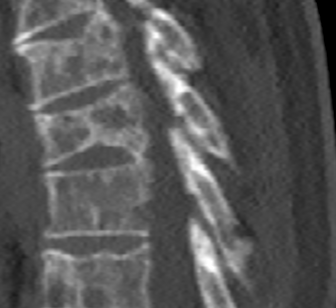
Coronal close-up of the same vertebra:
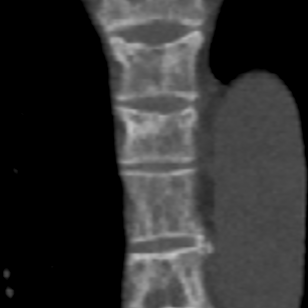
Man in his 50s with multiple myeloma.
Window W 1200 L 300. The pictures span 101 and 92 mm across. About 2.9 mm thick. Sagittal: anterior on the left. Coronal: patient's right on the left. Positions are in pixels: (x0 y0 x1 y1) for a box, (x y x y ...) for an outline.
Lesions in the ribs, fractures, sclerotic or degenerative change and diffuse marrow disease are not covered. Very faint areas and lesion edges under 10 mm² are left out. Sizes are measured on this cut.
Sagittal and coronal CT close-ups of one vertebra, virtual monoenergetic reconstruction at 80 keV; unenhanced low-dose dual-energy scan.
The pictures show the thoracic spine.
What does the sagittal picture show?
Partly shown osteolytic lesion, outline (32 0 57 0 53 16 40 11 34 23 30 25 29 15 41 6).
5 x 4 mm osteolytic lesion, at (67 56 82 73).
7 x 2 mm osteolytic lesion, at (96 61 118 69).
10 x 7 mm osteolytic lesion, outline (80 128 86 132 85 137 75 136 72 149 62 151 52 135 54 130 72 134).
9 x 6 mm osteolytic lesion, at (100 107 128 127).
6 x 4 mm osteolytic lesion, at (100 212 118 227).
7 x 5 mm osteolytic lesion, at (132 206 151 225).
Partly shown osteolytic lesion, in 2 parts, (41 279 63 307) and (84 286 105 307).
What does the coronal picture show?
14 x 9 mm osteolytic lesion, at (130 49 161 90).
9 x 6 mm osteolytic lesion, at (159 128 182 153).
Partly shown osteolytic lesion, at (143 277 181 307).
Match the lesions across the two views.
Sagittal (52 128 86 151) matches coronal (159 128 182 153); AP 10 mm, transverse 7 mm, craniocaudal 8 mm.